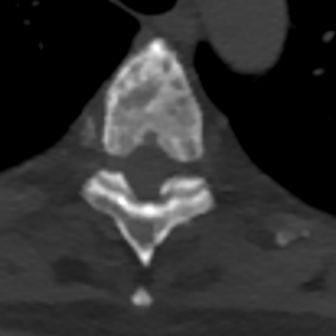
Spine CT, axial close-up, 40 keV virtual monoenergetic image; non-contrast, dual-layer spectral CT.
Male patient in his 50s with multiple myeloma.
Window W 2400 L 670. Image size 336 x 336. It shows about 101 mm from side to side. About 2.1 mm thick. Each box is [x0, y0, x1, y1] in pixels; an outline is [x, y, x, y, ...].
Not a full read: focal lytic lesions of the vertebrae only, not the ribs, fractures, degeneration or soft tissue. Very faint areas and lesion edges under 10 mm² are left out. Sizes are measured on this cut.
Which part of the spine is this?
The slice lies in the thoracic spine.
Levels in the slice: T5 and T6.
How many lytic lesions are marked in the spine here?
One lytic lesion.
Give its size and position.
Lytic lesion, 1.2 x 0.5 cm, at [121, 87, 156, 108].